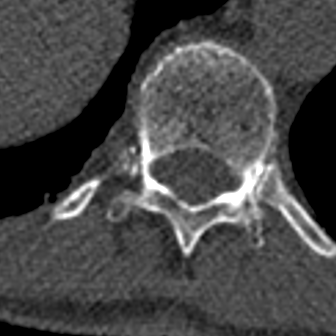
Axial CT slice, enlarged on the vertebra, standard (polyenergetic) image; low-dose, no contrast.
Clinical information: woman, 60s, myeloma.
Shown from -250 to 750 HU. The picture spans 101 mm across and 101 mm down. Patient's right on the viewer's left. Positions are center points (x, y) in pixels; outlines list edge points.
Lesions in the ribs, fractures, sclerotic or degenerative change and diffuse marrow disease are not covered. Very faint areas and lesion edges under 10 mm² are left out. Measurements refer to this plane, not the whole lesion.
Thoracic spine.
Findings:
Lytic lesion, 6 by 3 mm, at center (209, 112).
Summary: one lytic lesion.